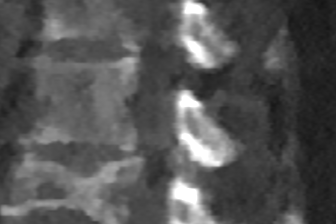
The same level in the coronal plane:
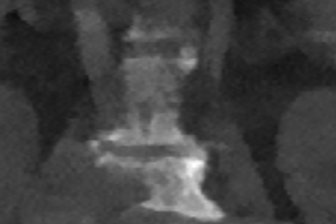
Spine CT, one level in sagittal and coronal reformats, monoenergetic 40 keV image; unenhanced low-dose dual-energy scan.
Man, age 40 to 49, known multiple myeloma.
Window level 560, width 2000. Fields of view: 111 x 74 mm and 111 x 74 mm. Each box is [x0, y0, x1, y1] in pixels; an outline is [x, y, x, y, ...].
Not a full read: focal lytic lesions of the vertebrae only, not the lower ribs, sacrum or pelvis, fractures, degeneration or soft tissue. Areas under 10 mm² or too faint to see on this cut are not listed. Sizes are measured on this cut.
The pictures show the thoracic and lumbar spine.
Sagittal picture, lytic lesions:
Focal osteolytic lesion, 8 x 5 mm, at [36, 96, 53, 116]. Focal osteolytic lesion, 10 x 6 mm, at [36, 180, 65, 198].
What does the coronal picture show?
6 x 4 mm focal osteolytic lesion, at [136, 102, 150, 118]. Focal osteolytic lesion, 15 x 11 mm, at [110, 173, 150, 205].
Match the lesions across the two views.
Sagittal [36, 96, 53, 116] matches coronal [136, 102, 150, 118]; AP 6 mm, transverse 5 mm, craniocaudal 7 mm.
Sagittal [36, 180, 65, 198] matches coronal [110, 173, 150, 205]; AP 10 mm, transverse 13 mm, craniocaudal 11 mm.